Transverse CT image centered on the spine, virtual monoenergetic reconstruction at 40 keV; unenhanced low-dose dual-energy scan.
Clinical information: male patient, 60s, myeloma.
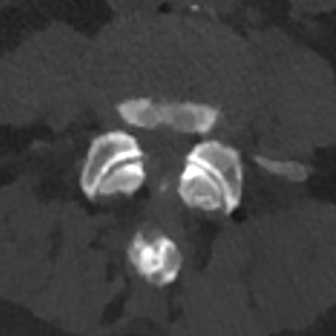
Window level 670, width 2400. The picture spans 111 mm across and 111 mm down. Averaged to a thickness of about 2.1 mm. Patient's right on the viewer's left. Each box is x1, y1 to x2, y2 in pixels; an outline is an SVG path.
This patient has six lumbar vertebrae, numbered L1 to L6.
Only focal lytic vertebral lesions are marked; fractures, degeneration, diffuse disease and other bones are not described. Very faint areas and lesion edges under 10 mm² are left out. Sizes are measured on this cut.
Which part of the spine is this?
Region: lumbar spine.
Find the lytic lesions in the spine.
No lytic lesion was outlined on this cut.